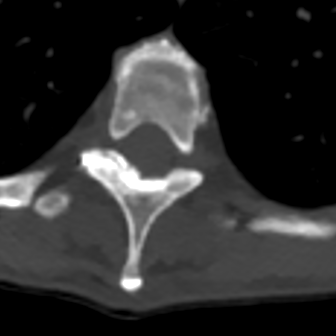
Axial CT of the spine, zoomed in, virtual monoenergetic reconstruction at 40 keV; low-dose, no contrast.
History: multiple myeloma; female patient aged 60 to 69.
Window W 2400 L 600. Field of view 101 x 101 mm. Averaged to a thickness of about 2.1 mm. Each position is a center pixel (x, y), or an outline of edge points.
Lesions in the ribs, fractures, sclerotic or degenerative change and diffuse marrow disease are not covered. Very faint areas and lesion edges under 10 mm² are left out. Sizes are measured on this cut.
Region: thoracic spine.
The slice cuts parts of T3, T4 and T5.
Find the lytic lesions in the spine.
No focal lytic lesion is marked on this image.